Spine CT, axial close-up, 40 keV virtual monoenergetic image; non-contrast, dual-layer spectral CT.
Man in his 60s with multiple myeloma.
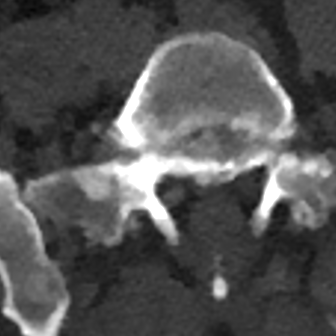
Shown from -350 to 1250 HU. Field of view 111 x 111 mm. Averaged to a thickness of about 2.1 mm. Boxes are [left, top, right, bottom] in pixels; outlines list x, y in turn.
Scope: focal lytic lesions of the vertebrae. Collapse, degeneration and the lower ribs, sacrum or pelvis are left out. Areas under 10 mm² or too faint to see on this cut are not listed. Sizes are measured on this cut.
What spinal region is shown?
The slice lies in the lumbar spine.
Vertebra: [114, 32, 296, 150].
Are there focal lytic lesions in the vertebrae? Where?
No lytic lesion was outlined on this cut.